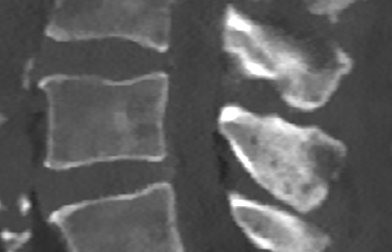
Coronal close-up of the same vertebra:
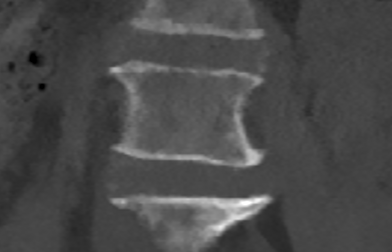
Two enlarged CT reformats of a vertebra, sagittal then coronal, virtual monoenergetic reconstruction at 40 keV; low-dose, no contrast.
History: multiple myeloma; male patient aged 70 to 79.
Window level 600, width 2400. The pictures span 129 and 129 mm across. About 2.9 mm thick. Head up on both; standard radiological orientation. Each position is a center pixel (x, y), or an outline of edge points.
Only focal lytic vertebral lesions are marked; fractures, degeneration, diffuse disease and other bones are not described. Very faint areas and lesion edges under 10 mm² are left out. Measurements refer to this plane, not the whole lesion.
Lumbar spine.
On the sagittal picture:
No lytic lesion was outlined on this cut.
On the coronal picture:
No lytic lesion is recorded on this cut.